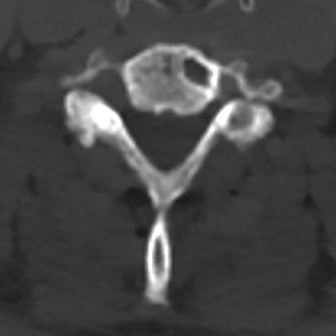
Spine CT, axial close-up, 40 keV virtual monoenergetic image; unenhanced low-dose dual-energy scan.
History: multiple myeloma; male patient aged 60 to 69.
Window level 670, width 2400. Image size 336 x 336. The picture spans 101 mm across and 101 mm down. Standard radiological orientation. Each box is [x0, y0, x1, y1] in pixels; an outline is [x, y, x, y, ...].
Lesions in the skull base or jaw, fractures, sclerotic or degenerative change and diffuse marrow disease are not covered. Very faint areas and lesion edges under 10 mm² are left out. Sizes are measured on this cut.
Cervical spine.
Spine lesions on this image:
[{"label": "focal osteolytic lesion", "size": "10 x 5 mm", "location": "[184, 60, 208, 84]"}]